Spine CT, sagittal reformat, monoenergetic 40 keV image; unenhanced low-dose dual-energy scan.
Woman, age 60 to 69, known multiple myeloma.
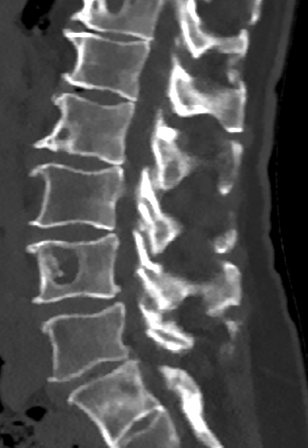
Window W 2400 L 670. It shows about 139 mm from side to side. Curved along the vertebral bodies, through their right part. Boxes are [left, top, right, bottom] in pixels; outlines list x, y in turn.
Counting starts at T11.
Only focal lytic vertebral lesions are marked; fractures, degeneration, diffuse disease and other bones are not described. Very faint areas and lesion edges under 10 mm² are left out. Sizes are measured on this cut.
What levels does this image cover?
Levels shown: T11 to L5.
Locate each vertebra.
T11: [249, 0, 260, 22]; T12: [73, 0, 248, 63]; L1: [63, 29, 245, 132]; L2: [36, 94, 241, 193]; L3: [30, 163, 235, 253]; L4: [27, 228, 241, 317]; L5: [42, 303, 237, 380]
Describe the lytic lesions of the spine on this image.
Partly shown osteolytic lesion, at [107, 0, 124, 14].
18 mm osteolytic lesion, at [53, 247, 77, 284].
7 mm osteolytic lesion, at [54, 325, 66, 338].